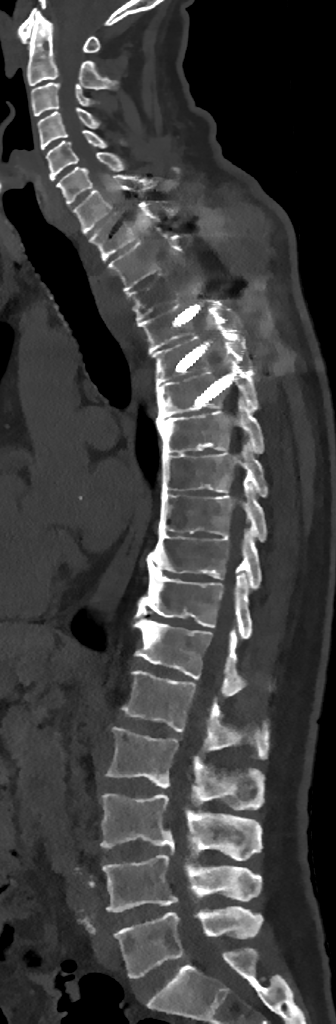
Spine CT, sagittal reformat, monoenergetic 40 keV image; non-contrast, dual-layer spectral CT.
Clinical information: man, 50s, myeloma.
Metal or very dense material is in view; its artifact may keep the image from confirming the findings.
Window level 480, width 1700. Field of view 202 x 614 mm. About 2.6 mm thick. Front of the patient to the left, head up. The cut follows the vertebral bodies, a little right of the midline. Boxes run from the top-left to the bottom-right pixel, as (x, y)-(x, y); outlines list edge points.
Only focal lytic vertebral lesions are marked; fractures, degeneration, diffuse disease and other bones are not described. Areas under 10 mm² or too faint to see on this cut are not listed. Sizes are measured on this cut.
Vertebrae in view: C1 to L5.
Findings:
Lytic lesion, 6 x 3 mm, at (43, 41)-(47, 49).
Lytic lesion, 7 x 5 mm, at (62, 147)-(70, 157).
Lytic lesion, 11 x 9 mm, at (172, 433)-(187, 448).
Lytic lesion, 20 x 16 mm, at (169, 458)-(195, 488).
Lytic lesion, 19 x 12 mm, at (167, 497)-(187, 528).
Lytic lesion, 17 x 8 mm, at (165, 539)-(179, 564).
Lytic lesion, 9 x 6 mm, at (124, 937)-(134, 950).